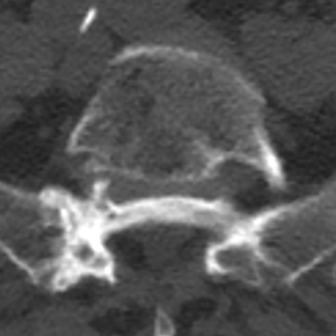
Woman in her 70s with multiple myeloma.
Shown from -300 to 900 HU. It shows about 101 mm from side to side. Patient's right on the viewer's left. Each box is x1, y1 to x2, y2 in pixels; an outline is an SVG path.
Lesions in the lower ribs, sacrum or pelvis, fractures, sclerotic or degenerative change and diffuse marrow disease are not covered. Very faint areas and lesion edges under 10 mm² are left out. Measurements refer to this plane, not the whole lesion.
Axial CT of the spine, zoomed in, 80 keV virtual monoenergetic image; low-dose, no contrast.
Lumbar spine.
Vertebra: x1=68 y1=47 x2=283 y2=186.
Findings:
Focal lytic lesion, 9 mm, at x1=207 y1=125 x2=233 y2=148.
In all, one focal lytic lesion on this image.